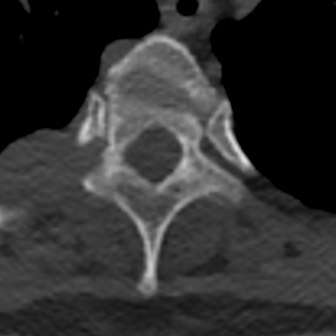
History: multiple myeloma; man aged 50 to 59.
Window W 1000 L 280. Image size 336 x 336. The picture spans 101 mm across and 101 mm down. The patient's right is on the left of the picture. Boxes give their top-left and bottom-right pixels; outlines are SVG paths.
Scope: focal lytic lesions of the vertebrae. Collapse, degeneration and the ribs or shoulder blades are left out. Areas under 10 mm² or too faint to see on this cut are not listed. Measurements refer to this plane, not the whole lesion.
Axial CT slice, enlarged on the vertebra, virtual monoenergetic reconstruction at 80 keV; non-contrast, dual-layer spectral CT.
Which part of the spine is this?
The slice lies in the thoracic spine.
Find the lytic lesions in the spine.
No focal lytic lesion is marked on this image.